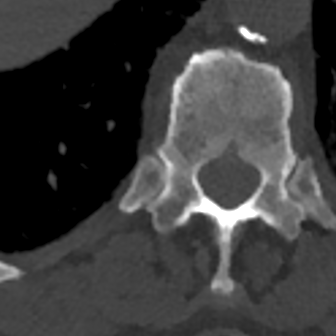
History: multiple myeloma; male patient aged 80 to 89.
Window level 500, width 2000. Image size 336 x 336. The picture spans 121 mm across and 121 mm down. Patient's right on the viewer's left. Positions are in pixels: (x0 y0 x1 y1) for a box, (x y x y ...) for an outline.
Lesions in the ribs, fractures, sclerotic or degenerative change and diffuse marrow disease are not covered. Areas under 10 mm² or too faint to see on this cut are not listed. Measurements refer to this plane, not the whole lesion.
Axial CT slice, enlarged on the vertebra, 40 keV virtual monoenergetic image; unenhanced low-dose dual-energy scan.
The slice lies in the thoracic spine.
Level: T12.
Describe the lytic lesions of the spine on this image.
No focal lytic lesion is marked on this image.